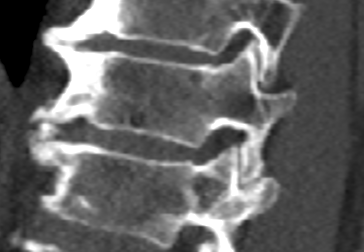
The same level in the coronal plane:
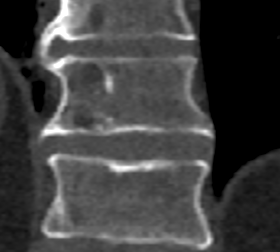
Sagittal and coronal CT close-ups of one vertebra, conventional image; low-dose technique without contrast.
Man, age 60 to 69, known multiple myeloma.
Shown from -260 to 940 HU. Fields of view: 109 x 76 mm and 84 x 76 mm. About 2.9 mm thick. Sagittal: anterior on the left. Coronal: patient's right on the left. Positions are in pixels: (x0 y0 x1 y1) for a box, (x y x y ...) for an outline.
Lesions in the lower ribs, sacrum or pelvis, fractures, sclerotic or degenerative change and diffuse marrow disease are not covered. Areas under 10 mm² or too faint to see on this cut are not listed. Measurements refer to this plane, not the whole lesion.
Thoracic and lumbar spine.
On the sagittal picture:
- Focal lytic lesion, 0.5 x 0.5 cm, at (130 112 145 127).
- Focal lytic lesion, 0.5 x 0.2 cm, at (153 100 165 115).
- Focal lytic lesion, 1.4 x 0.8 cm, outline (163 186 171 188 178 195 181 204 169 208 158 207 150 219 139 219 138 216 146 208 144 196 151 190).
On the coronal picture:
Focal lytic lesion, 0.5 x 0.4 cm, at (90 9 102 26).
Focal lytic lesion, 0.6 x 0.5 cm, at (74 112 92 127).
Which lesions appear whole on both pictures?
The lesion at (130 112 145 127) (sagittal) is the one at (74 112 92 127) (coronal): 5 mm front to back, 6 mm side to side, 5 mm tall.